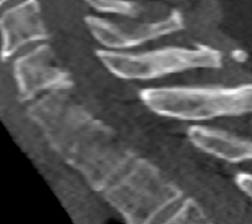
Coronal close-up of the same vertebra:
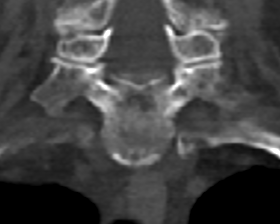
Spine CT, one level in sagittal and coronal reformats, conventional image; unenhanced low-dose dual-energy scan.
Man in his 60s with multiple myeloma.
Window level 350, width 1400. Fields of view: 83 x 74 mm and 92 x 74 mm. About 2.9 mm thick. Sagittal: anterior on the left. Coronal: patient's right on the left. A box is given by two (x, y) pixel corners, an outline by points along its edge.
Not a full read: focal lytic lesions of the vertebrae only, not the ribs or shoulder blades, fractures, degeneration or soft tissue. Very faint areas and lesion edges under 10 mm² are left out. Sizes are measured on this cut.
Cervical and thoracic spine.
The pictures are centered on C7. Neighbors in view: C5, C6, T1, T2 and T3.
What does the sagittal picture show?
6 mm lytic lesion, at (135, 203)-(148, 217).
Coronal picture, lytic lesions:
No lytic lesion is recorded on this cut.